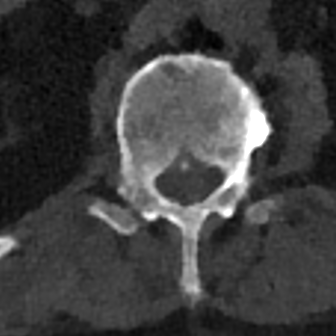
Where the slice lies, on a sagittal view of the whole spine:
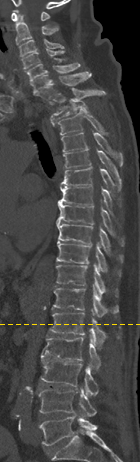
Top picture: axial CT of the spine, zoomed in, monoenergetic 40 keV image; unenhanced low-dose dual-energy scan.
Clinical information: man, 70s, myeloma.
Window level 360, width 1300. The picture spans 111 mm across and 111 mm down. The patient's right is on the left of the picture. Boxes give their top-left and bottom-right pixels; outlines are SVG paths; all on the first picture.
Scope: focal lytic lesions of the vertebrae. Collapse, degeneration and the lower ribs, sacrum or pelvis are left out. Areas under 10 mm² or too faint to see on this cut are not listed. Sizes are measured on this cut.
Level: L1.
L1 lies at x1=91 y1=55 x2=273 y2=291.
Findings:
8 x 4 mm osteolytic lesion, at x1=162 y1=64 x2=184 y2=75.
Total: one osteolytic lesion.